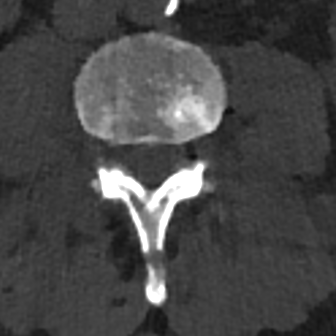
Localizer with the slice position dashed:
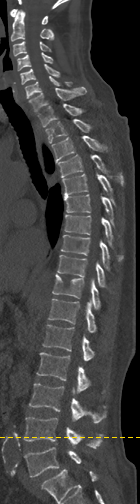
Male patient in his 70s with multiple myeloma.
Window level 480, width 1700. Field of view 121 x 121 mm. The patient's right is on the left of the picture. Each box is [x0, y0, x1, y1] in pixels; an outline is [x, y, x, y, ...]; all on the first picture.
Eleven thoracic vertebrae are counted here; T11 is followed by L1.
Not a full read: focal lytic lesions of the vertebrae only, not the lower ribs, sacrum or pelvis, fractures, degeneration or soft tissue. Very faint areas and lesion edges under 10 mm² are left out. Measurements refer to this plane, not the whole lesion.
First image: axial CT of the spine, zoomed in, virtual monoenergetic reconstruction at 40 keV; low-dose, no contrast.
This is L4.
The vertebra's cross-section is at [73, 33, 226, 303].
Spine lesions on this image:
Lytic lesion, 6 x 4 mm, at [149, 253, 161, 267].
Total: one lytic lesion.